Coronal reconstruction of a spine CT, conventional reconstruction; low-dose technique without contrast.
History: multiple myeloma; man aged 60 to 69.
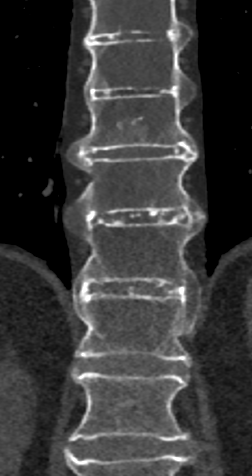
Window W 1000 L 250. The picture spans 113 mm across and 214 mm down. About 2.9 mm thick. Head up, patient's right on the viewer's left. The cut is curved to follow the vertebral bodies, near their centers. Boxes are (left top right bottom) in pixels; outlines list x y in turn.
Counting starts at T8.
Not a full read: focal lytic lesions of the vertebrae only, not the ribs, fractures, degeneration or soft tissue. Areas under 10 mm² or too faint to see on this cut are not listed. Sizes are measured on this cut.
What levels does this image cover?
Levels shown: T8 to L3.
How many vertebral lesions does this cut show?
Six lytic lesions.
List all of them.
Lytic lesion, partly visible, outline (107 0 170 0 167 28 163 32 149 32 145 29 119 27 111 32 106 26 104 14 100 16 99 23 97 9 97 6); about 30 HU inside.
Lytic lesion, 35 x 22 mm, outline (164 39 171 43 172 48 167 87 110 86 99 73 97 60 108 46); about 20 HU inside.
Lytic lesion, 36 x 21 mm, outline (167 94 170 94 174 101 174 120 169 121 153 141 148 141 143 111 139 116 121 117 110 129 97 124 97 118 108 101 165 97); about 20 HU inside.
Lytic lesion, 44 x 22 mm, outline (168 160 183 162 175 174 174 204 156 206 154 200 145 200 143 206 135 207 108 208 104 203 101 208 95 204 93 165 96 162 102 162 104 167 112 162); about 40 HU inside.
Lytic lesion, 44 x 24 mm, outline (97 225 154 227 161 235 163 247 165 240 173 239 166 229 177 228 174 241 178 277 154 273 150 276 128 275 124 266 119 276 114 266 97 252 93 238 93 228); about 20 HU inside.
Lytic lesion, 44 x 24 mm, outline (112 299 151 303 174 300 178 306 174 317 168 321 163 341 152 342 149 351 146 347 137 350 130 343 120 346 113 342 106 342 101 350 95 350 91 337 103 339 106 336 97 330 92 302); about 50 HU inside.